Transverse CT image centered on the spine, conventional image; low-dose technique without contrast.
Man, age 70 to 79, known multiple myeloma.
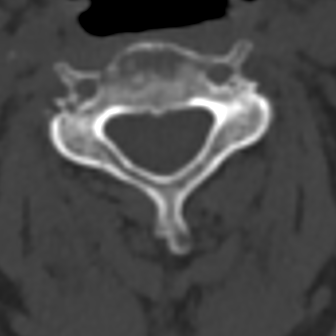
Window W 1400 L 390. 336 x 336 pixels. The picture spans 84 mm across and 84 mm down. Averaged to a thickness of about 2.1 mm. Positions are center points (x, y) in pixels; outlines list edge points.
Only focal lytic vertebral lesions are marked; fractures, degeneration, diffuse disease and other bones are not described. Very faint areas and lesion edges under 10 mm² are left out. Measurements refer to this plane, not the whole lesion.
The slice lies in the cervical spine.
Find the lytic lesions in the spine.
| Label | Size on this cut | Position |
|---|---|---|
| lytic lesion | 12 by 5 mm | center (157, 60) |